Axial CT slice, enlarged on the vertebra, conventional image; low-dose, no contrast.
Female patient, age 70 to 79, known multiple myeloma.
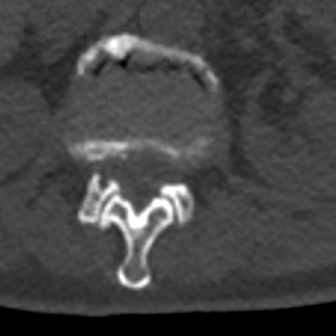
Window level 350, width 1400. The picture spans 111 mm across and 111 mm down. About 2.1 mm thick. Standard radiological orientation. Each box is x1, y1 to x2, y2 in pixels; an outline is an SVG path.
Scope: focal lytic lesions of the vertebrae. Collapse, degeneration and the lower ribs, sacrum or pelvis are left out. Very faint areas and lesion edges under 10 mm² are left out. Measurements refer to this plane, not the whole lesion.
Thoracic and lumbar spine.
The slice cuts parts of T12 and L1.
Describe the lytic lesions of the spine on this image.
No lytic lesion is recorded on this cut.